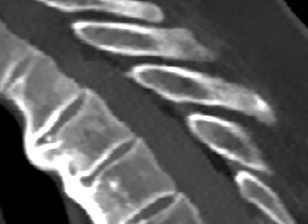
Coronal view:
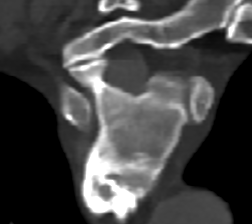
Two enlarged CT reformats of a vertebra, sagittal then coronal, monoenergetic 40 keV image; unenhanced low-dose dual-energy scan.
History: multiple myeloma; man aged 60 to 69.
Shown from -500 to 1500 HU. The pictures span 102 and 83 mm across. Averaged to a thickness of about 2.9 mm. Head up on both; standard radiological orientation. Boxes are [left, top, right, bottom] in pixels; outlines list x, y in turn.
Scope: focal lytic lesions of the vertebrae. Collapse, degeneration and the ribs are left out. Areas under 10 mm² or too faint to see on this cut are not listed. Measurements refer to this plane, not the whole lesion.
Thoracic spine.
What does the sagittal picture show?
No focal lytic lesion is marked on this image.
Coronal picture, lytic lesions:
No lytic lesion is recorded on this cut.